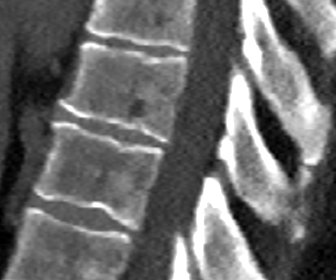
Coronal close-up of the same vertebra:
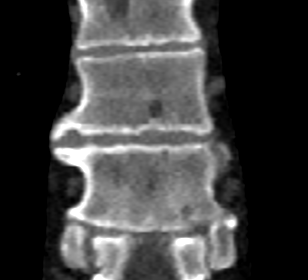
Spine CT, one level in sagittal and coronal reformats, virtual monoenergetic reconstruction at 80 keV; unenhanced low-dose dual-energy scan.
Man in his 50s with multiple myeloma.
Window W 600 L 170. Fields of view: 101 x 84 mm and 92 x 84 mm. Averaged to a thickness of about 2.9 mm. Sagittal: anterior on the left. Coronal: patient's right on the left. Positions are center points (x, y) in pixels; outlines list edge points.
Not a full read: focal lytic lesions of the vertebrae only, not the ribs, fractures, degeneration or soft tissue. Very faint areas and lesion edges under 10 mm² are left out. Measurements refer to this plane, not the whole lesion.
The pictures show the thoracic spine.
Centered on T8. Neighbors in view: T6, T7, T9 and T10.
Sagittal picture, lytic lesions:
Focal osteolytic lesion, 5 mm, at center (161, 19). 6 mm focal osteolytic lesion, at center (136, 107).
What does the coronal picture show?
Focal osteolytic lesion, partly visible, at center (116, 8). Focal osteolytic lesion, 6 mm, at center (155, 108).
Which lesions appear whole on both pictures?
Sagittal center (136, 107) matches coronal center (155, 108); AP 5 mm, transverse 4 mm, craniocaudal 5 mm.